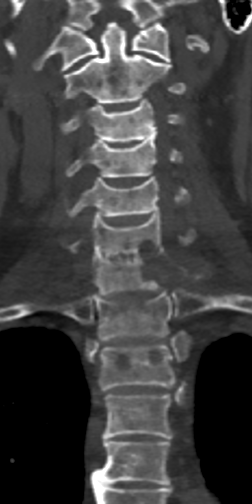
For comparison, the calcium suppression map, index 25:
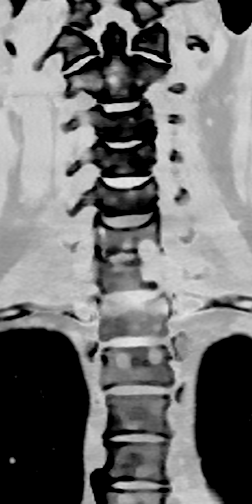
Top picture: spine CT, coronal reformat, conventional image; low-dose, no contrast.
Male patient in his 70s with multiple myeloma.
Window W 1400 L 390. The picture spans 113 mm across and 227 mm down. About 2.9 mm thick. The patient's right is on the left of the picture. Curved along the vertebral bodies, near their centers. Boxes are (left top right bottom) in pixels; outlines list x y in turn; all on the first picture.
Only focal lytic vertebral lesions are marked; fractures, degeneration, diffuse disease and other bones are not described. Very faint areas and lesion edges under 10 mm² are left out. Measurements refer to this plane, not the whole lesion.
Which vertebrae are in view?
The image shows C1 to T5.
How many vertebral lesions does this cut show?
Six focal osteolytic lesions.
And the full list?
- Focal osteolytic lesion, 5 x 2 mm, at (75 80 85 85).
- Focal osteolytic lesion, 4 x 4 mm, at (108 75 117 84).
- Focal osteolytic lesion, 20 x 14 mm, outline (146 239 150 240 155 245 154 248 158 250 157 254 159 256 167 256 166 260 170 265 171 272 162 276 160 281 154 279 145 280 142 276 142 268 145 264 140 256 140 243).
- Focal osteolytic lesion, 7 x 6 mm, at (116 354 128 368).
- Focal osteolytic lesion, 7 x 6 mm, at (149 350 161 362).
- Focal osteolytic lesion, partly visible, at (118 495 136 503).